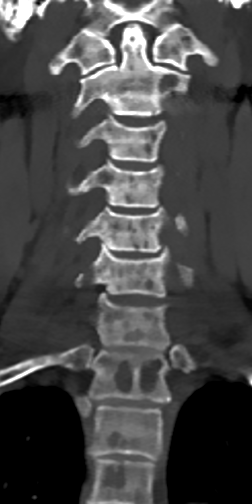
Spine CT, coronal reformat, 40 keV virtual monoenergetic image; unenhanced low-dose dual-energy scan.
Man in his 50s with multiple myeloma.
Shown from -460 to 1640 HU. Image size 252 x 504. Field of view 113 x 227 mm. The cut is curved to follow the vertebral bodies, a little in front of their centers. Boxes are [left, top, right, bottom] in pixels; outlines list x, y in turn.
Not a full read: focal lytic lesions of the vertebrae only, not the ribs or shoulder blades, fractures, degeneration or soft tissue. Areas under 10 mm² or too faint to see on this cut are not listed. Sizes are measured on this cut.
Vertebrae in view: C1 to T3.
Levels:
C1: [48, 24, 216, 74]
C2: [73, 26, 190, 116]
C3: [79, 116, 166, 161]
C4: [69, 162, 164, 207]
C5: [76, 207, 185, 252]
C6: [75, 249, 193, 297]
C7: [96, 293, 169, 349]
T1: [89, 351, 170, 401]
T2: [88, 406, 162, 459]
T3: [87, 460, 154, 503]
Recorded lesions:
Focal lytic lesion, 9 x 6 mm, at [159, 75, 178, 90]. Focal lytic lesion, 8 x 5 mm, at [97, 172, 113, 182]. 6 x 2 mm focal lytic lesion, at [105, 313, 117, 318]. Focal lytic lesion, 16 x 8 mm, seen as 2 separate areas, of which the first was measured, [141, 359, 160, 391] and [114, 361, 131, 391]. 6 x 4 mm focal lytic lesion, at [108, 433, 117, 446]. Focal lytic lesion, 12 x 9 mm, at [103, 466, 125, 487].
Summary: six focal lytic lesions. Largest: 16 x 8 mm.